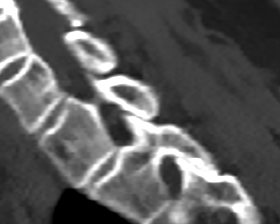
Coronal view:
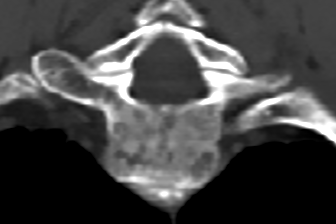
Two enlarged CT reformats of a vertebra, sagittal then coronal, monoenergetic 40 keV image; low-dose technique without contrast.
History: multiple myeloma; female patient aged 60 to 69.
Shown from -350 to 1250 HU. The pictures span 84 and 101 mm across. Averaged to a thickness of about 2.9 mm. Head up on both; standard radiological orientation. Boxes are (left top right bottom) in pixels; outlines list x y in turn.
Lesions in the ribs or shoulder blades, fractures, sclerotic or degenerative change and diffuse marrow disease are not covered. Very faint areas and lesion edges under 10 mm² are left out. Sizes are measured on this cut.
Cervical and thoracic spine.
The pictures are centered on T1. Also in view: C6, C7, T2 and T3.
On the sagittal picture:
| Finding | Size | Location |
|---|---|---|
| focal osteolytic lesion | 1.5 x 0.5 cm | outline (55 135 67 152 83 163 86 168 82 175 72 175 65 168 64 161 49 149) |
| focal osteolytic lesion | 1.0 x 0.4 cm | (117 191 146 211) |
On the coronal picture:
| Label | Size on this cut | Position |
|---|---|---|
| focal osteolytic lesion | 0.8 x 0.4 cm | (113 151 140 165) |
| focal osteolytic lesion | 0.8 x 0.5 cm | (191 153 213 175) |
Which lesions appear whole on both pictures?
The lesion at (49 135 86 175) (sagittal) is the one at (191 153 213 175) (coronal).